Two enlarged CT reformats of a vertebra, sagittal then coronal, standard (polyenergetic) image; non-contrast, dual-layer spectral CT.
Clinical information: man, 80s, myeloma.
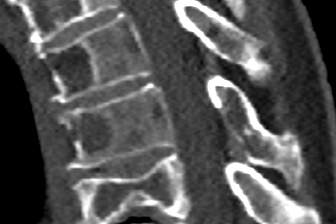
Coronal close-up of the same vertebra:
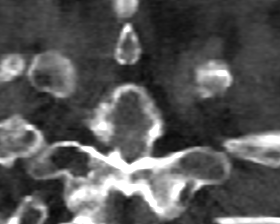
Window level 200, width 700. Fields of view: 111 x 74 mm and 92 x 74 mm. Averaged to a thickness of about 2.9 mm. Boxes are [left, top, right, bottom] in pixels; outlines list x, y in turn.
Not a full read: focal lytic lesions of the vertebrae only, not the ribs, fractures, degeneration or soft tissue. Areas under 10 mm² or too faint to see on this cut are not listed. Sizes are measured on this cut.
The pictures show the thoracic spine.
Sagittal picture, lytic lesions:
Focal lytic lesion, partly visible, at [29, 0, 80, 32]; attenuation near 40 HU.
Focal lytic lesion, 17 x 12 mm, at [49, 45, 90, 94]; attenuation near -10 HU.
Focal lytic lesion, 11 x 4 mm, at [121, 23, 140, 52].
Focal lytic lesion, 13 x 11 mm, at [73, 113, 109, 152]; attenuation near 30 HU.
Focal lytic lesion, 6 x 3 mm, at [153, 101, 163, 118].
Focal lytic lesion, 26 x 12 mm, outline [156, 172, 161, 172, 167, 181, 167, 190, 170, 194, 168, 204, 164, 204, 158, 198, 140, 189, 130, 189, 115, 209, 109, 211, 106, 216, 97, 215, 94, 200, 102, 185, 108, 183, 139, 184]; attenuation near 30 HU.
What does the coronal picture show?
- Focal lytic lesion, 9 x 5 mm, at [118, 96, 137, 118].